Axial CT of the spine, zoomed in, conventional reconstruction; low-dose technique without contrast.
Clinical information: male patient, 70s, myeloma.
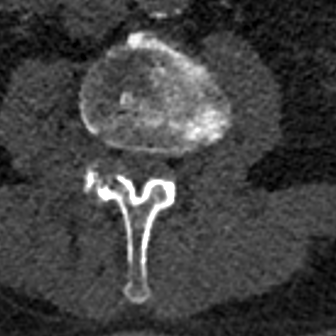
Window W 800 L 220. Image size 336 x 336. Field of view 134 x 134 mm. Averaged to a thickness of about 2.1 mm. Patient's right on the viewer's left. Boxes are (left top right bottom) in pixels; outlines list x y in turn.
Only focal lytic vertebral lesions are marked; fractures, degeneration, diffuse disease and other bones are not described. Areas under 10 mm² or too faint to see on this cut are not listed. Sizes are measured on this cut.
Region: lumbar spine.
Vertebra: (79 33 228 301).
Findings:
Focal osteolytic lesion, 25 x 16 mm, at (104 51 152 100).
In all, one focal osteolytic lesion on this image.